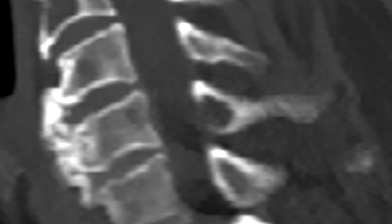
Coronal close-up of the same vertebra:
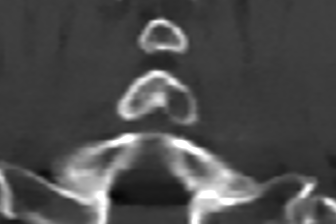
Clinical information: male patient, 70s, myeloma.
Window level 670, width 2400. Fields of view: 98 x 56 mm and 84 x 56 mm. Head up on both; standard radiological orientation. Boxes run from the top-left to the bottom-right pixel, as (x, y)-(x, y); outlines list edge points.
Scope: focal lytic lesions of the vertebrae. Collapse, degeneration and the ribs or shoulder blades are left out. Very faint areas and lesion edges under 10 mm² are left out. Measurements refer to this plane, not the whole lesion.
Two enlarged CT reformats of a vertebra, sagittal then coronal, virtual monoenergetic reconstruction at 40 keV; low-dose, no contrast.
Cervical and thoracic spine.
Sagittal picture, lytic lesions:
Focal osteolytic lesion, partly shown, at (48, 0)-(77, 30). 7 by 5 mm focal osteolytic lesion, at (79, 59)-(97, 84). 8 by 4 mm focal osteolytic lesion, at (204, 98)-(226, 123).
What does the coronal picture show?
Focal osteolytic lesion, 5 by 4 mm, at (169, 92)-(187, 110).
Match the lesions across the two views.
Sagittal (204, 98)-(226, 123) matches coronal (169, 92)-(187, 110); AP 6 mm, transverse 5 mm, craniocaudal 6 mm.